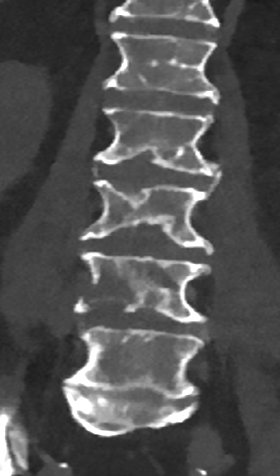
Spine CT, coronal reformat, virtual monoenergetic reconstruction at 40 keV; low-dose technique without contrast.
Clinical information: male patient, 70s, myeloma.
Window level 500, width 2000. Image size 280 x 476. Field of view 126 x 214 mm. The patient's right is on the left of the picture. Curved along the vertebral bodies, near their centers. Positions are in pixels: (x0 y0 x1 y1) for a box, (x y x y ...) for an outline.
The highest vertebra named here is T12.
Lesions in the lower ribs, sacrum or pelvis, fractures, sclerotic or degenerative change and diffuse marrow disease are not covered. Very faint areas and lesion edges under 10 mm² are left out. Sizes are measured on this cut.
The image shows T12 to L5.
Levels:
T12: (109 0 218 27); L1: (104 33 218 102); L2: (94 109 216 175); L3: (81 180 212 252); L4: (74 254 210 322); L5: (65 327 202 397)
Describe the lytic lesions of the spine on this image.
- 12 x 8 mm lytic lesion, at (109 203 129 223).
- 23 x 16 mm lytic lesion, in 2 parts (size of the first), outline (102 262 106 263 105 268 107 270 112 271 118 278 125 281 125 284 134 293 133 302 128 303 124 307 119 307 114 305 110 300 91 297 100 278 100 265) and outline (148 264 155 264 163 270 177 284 177 290 174 291 168 287 164 287 155 275 149 275).